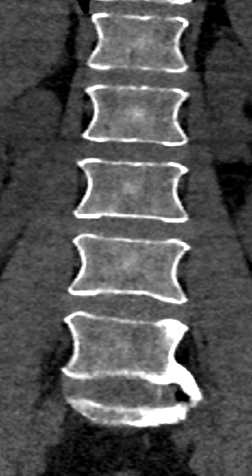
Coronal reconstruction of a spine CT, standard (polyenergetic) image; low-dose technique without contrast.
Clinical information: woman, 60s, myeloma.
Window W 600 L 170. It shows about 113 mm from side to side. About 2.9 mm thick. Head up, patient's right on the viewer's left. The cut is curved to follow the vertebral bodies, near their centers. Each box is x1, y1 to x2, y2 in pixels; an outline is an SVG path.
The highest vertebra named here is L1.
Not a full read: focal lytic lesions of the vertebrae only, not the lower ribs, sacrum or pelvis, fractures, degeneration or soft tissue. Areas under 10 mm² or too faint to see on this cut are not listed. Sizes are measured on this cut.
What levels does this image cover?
Levels shown: L1 to L5.
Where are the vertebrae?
L1: x1=88 y1=13 x2=187 y2=72
L2: x1=83 y1=85 x2=187 y2=145
L3: x1=73 y1=158 x2=187 y2=221
L4: x1=69 y1=233 x2=189 y2=302
L5: x1=62 y1=312 x2=200 y2=400
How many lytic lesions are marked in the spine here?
One osteolytic lesion.
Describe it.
- 9 by 4 mm osteolytic lesion, at x1=164 y1=22 x2=174 y2=39.